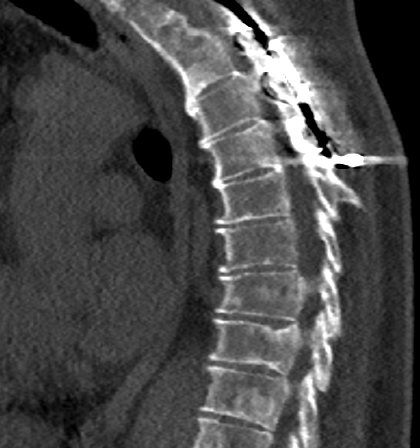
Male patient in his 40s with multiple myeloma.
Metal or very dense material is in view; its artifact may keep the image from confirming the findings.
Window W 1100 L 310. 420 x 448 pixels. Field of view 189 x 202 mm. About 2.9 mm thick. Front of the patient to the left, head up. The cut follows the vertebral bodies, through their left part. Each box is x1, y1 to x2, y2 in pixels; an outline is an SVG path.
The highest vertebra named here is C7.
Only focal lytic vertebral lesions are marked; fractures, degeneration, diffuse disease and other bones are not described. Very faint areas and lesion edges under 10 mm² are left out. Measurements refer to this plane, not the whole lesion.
Sagittal reconstruction of a spine CT, conventional reconstruction; non-contrast, dual-layer spectral CT.
The image shows C7 to T11.
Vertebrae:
C7: x1=101 y1=0 x2=121 y2=10
T1: x1=118 y1=0 x2=175 y2=42
T2: x1=152 y1=13 x2=251 y2=70
T3: x1=180 y1=28 x2=283 y2=108
T4: x1=187 y1=67 x2=294 y2=142
T5: x1=202 y1=102 x2=331 y2=185
T6: x1=216 y1=158 x2=357 y2=223
T7: x1=216 y1=210 x2=340 y2=270
T8: x1=217 y1=265 x2=340 y2=336
T9: x1=209 y1=312 x2=331 y2=390
T10: x1=201 y1=366 x2=318 y2=447
T11: x1=193 y1=418 x2=299 y2=447
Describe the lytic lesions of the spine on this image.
Focal osteolytic lesion, 5 x 3 mm, at x1=224 y1=400 x2=232 y2=410.
Summary: one focal osteolytic lesion.